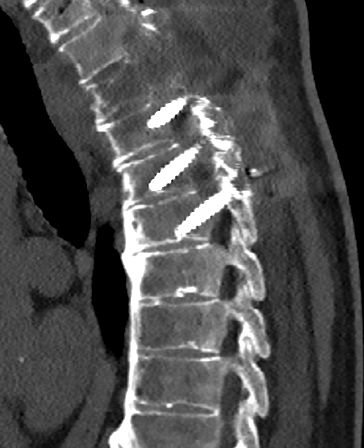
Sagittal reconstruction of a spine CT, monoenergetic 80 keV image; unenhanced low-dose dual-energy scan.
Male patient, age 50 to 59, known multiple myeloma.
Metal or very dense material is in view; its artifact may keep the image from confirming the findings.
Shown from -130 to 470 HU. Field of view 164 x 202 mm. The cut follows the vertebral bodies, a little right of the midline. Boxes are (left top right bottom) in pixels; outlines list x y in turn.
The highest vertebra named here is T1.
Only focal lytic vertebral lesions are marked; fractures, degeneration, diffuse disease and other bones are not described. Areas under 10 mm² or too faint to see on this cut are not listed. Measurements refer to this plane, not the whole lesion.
The image shows T1 to T10.
Vertebrae:
T1: (33 0 93 42)
T2: (59 10 169 82)
T3: (87 61 152 122)
T4: (98 97 234 164)
T5: (118 138 246 207)
T6: (124 186 256 261)
T7: (124 228 264 319)
T8: (131 287 270 357)
T9: (126 334 268 416)
T10: (112 401 260 447)
Findings:
[{"label": "osteolytic lesion", "size": "11 by 9 mm", "location": "(143 273 164 293)"},
{"label": "osteolytic lesion", "size": "19 by 16 mm", "location": "(140 307 174 346)"},
{"label": "osteolytic lesion", "size": "19 by 12 mm", "location": "(136 359 162 400)"},
{"label": "osteolytic lesion", "size": "partly visible", "location": "outline (135 415 147 416 150 419 146 426 146 439 154 447 149 447 147 445 145 440 141 438 141 433 132 423 132 419)"}]